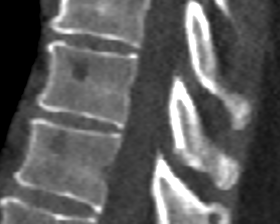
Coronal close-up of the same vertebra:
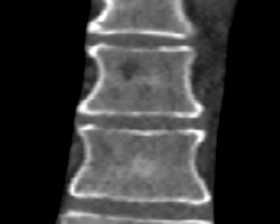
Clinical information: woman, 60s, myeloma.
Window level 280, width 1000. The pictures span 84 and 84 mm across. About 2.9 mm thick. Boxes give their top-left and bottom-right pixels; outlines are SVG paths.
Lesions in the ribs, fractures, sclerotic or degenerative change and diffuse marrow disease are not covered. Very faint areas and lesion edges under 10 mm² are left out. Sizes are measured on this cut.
Sagittal and coronal CT close-ups of one vertebra, standard (polyenergetic) image; non-contrast, dual-layer spectral CT.
Thoracic spine.
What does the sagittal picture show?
7 x 5 mm osteolytic lesion, at x1=72 y1=58 x2=87 y2=79. 6 x 4 mm osteolytic lesion, at x1=50 y1=134 x2=64 y2=153.
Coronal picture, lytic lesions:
7 x 6 mm osteolytic lesion, at x1=117 y1=58 x2=140 y2=80.
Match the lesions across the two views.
Sagittal x1=72 y1=58 x2=87 y2=79 matches coronal x1=117 y1=58 x2=140 y2=80; AP 5 mm, transverse 7 mm, craniocaudal 7 mm.